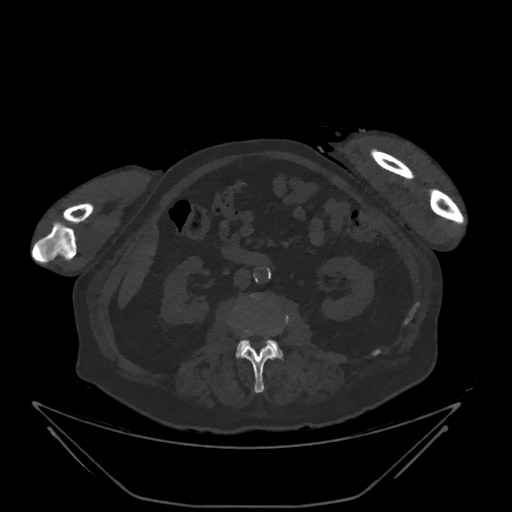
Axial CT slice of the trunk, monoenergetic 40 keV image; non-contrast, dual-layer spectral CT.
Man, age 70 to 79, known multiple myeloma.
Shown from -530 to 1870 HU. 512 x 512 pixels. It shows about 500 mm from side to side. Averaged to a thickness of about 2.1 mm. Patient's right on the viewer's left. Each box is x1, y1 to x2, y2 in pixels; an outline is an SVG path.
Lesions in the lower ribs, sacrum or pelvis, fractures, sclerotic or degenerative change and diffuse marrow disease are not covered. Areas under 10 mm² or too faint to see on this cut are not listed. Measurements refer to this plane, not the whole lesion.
Region: lumbar spine.
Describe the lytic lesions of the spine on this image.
No lytic lesion is recorded on this cut.